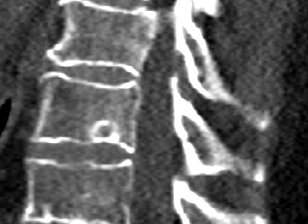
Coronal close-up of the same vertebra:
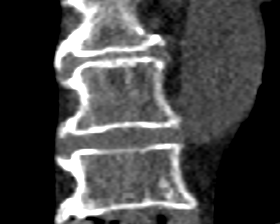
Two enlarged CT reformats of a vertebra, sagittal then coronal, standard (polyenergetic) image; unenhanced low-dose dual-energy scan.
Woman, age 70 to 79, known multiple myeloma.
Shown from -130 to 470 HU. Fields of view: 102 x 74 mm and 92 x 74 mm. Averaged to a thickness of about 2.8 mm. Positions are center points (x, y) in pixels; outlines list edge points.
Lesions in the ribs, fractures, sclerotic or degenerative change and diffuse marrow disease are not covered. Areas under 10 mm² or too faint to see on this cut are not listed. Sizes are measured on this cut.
Thoracic spine.
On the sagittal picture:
[{"label": "lytic lesion", "size": "10 mm", "location": "center (78, 47)"},
{"label": "lytic lesion", "size": "6 mm", "location": "center (61, 92)"}]
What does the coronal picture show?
[{"label": "lytic lesion", "size": "10 mm", "location": "center (110, 36)", "density": "attenuation near 70 HU"},
{"label": "lytic lesion", "size": "8 mm", "location": "center (115, 79)"},
{"label": "lytic lesion", "size": "6 mm", "location": "center (139, 75)"}]
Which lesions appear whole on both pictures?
Sagittal center (78, 47) matches coronal center (110, 36); AP 9 mm, transverse 9 mm, craniocaudal 7 mm.
Sagittal center (61, 92) matches coronal center (139, 75); AP 5 mm, transverse 3 mm, craniocaudal 6 mm.